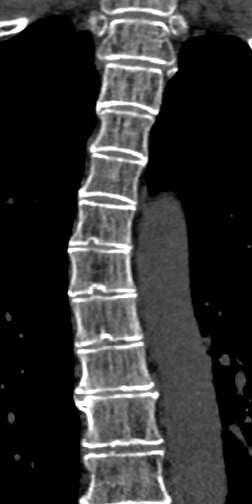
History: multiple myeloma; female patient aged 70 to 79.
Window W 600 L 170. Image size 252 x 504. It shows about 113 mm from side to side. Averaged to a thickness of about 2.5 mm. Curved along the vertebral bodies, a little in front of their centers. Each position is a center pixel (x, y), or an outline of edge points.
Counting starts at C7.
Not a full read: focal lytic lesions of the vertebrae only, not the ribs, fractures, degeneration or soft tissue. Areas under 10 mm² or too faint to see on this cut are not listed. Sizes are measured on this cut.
Spine CT, coronal reformat, conventional image; low-dose, no contrast.
Vertebrae in view: C7 to T10.
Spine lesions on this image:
| Label | Size on this cut | Position |
|---|---|---|
| focal lytic lesion | 7 mm | center (115, 46) |
| focal lytic lesion | 8 mm | center (165, 50) |
| focal lytic lesion | 8 mm | center (128, 80) |
| focal lytic lesion | 14 mm | center (150, 89) |
| focal lytic lesion | 7 mm | center (120, 125) |
| focal lytic lesion | 9 mm | center (139, 140) |
| focal lytic lesion | 8 mm | center (120, 177) |
| focal lytic lesion | 12 mm | center (98, 270) |
| focal lytic lesion | 12 mm | center (100, 320) |
| focal lytic lesion | 10 mm | center (138, 426) |
| focal lytic lesion | 6 mm | center (100, 473) |
| focal lytic lesion | 7 mm | center (152, 463) |